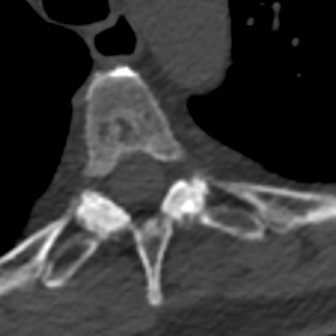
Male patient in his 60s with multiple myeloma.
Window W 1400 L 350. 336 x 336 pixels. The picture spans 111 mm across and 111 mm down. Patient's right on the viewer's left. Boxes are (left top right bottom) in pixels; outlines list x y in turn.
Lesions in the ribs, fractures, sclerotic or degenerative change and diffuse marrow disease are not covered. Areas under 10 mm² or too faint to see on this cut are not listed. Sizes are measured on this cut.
Axial CT slice, enlarged on the vertebra, standard (polyenergetic) image; non-contrast, dual-layer spectral CT.
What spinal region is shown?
Region: thoracic spine.
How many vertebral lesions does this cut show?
Two focal osteolytic lesions.
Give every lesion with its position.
6 by 3 mm focal osteolytic lesion, at (98 104 112 116).
8 by 5 mm focal osteolytic lesion, at (116 118 133 140).